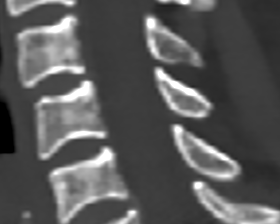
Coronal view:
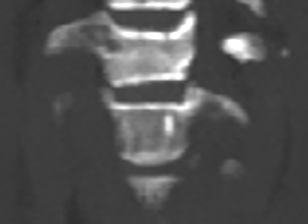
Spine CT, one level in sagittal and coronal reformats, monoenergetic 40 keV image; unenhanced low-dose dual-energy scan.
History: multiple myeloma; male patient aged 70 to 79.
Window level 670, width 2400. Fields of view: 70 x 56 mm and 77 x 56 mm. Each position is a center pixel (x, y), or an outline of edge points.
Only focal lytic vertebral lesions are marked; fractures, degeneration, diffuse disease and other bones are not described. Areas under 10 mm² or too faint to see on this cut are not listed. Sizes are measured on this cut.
Cervical spine.
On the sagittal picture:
No lytic lesion was outlined on this cut.
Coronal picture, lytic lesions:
No lytic lesion was outlined on this cut.